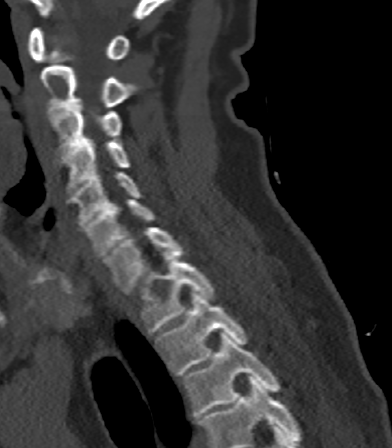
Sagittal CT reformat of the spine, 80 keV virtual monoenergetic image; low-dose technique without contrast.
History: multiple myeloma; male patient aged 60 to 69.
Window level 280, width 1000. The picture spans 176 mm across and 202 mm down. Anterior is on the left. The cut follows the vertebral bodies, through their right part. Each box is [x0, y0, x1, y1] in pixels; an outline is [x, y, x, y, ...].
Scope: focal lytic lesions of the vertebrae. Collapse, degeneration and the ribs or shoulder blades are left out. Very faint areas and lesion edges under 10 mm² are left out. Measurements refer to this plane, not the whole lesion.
Vertebrae in view: C1 to T5.
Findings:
Focal osteolytic lesion, 12 by 7 mm, outline [51, 75, 58, 76, 65, 82, 67, 86, 67, 96, 65, 98, 60, 98, 53, 93, 53, 89, 48, 82, 48, 78].
Focal osteolytic lesion, 6 by 5 mm, at [79, 190, 90, 202].
Focal osteolytic lesion, 11 by 9 mm, outline [154, 280, 169, 280, 172, 283, 167, 290, 168, 295, 163, 302, 150, 293].